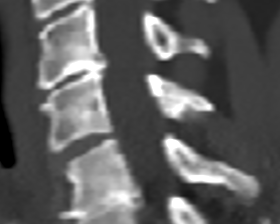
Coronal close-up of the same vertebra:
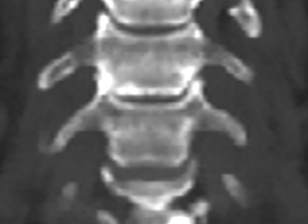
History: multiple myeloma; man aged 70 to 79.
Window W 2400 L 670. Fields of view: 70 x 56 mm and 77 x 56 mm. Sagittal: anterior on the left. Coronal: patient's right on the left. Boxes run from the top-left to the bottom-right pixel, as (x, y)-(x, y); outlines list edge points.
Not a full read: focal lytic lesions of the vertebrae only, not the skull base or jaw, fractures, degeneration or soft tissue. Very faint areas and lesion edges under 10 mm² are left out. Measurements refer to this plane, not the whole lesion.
Two enlarged CT reformats of a vertebra, sagittal then coronal, 40 keV virtual monoenergetic image; low-dose technique without contrast.
Region: cervical spine.
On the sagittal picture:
No lytic lesion is recorded on this cut.
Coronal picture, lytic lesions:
No lytic lesion was outlined on this cut.